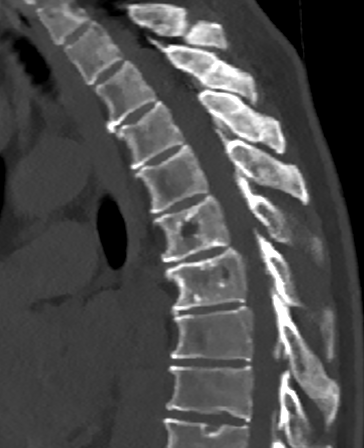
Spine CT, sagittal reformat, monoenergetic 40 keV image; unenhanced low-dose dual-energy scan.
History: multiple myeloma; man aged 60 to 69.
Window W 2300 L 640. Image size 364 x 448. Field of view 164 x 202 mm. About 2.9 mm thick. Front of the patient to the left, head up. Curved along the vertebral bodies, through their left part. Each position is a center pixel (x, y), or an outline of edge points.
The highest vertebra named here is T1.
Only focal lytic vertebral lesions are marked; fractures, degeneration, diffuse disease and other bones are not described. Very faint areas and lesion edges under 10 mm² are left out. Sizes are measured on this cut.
Levels shown: T1 to T10.
Findings:
Focal lytic lesion, 9 x 7 mm, at center (189, 229). Focal lytic lesion, 5 x 3 mm, at center (225, 272).
Summary: two focal lytic lesions. The largest measures 9 x 7 mm.